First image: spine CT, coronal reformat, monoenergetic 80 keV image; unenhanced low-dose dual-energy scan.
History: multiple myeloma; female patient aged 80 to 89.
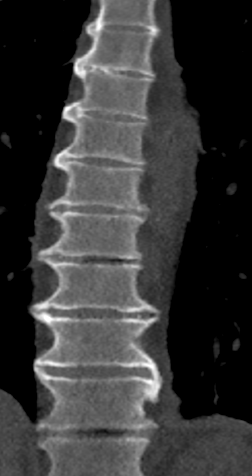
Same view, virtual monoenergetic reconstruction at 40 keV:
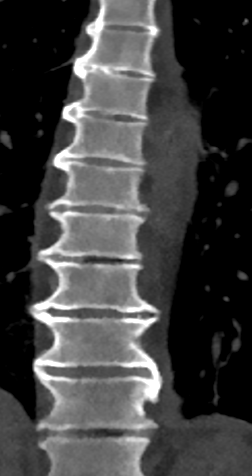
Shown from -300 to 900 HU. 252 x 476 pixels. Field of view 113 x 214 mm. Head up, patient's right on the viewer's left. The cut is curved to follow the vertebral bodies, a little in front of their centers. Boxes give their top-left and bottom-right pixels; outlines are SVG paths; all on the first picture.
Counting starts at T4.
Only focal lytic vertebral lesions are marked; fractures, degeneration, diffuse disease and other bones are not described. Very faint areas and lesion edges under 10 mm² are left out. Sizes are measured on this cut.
Vertebrae in view: T4 to L1.
Recorded lesions:
No lytic lesion was outlined on this cut.